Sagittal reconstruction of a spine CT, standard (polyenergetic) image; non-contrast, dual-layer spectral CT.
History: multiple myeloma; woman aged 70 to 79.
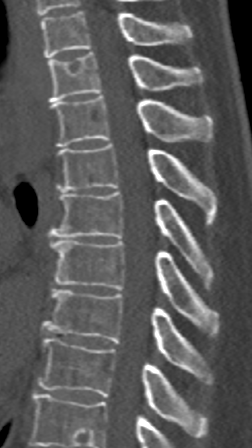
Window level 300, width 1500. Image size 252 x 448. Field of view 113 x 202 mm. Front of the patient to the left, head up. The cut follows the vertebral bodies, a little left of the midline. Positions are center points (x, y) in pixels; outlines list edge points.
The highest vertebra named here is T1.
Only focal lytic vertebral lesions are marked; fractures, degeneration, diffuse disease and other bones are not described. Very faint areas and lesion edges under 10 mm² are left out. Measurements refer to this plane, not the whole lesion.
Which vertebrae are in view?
Levels shown: T1 to T10.
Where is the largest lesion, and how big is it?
16 x 10 mm lytic lesion, at center (81, 214).
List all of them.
5 x 2 mm lytic lesion, at center (93, 114).
16 x 10 mm lytic lesion, at center (81, 214).
8 x 6 mm lytic lesion, at center (56, 377).
13 x 6 mm lytic lesion, at center (60, 353).
7 x 3 mm lytic lesion, at center (105, 365).
5 x 3 mm lytic lesion, at center (102, 425).